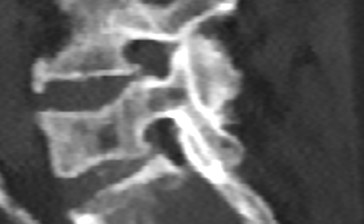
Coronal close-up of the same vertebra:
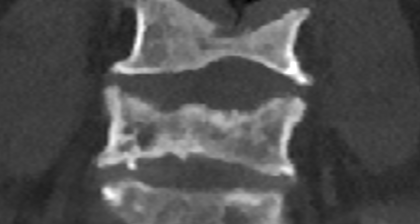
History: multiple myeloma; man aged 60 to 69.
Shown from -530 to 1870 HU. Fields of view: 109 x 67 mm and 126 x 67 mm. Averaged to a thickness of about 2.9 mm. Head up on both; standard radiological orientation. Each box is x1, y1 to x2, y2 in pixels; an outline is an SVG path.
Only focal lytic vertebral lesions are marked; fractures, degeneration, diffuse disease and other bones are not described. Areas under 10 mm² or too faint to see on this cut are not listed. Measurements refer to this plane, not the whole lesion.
Two enlarged CT reformats of a vertebra, sagittal then coronal, 40 keV virtual monoenergetic image; non-contrast, dual-layer spectral CT.
Lumbar spine.
Centered on L5. Also in view: L4.
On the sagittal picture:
- Osteolytic lesion, 9 x 7 mm, at x1=81 y1=48 x2=108 y2=70.
- Osteolytic lesion, 7 x 5 mm, at x1=100 y1=126 x2=115 y2=149.
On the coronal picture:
Osteolytic lesion, 13 x 6 mm, at x1=144 y1=23 x2=165 y2=65.
Osteolytic lesion, 8 x 6 mm, at x1=137 y1=123 x2=156 y2=146.
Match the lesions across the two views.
Sagittal x1=81 y1=48 x2=108 y2=70 matches coronal x1=144 y1=23 x2=165 y2=65; AP 8 mm, transverse 6 mm, craniocaudal 13 mm.
Sagittal x1=100 y1=126 x2=115 y2=149 matches coronal x1=137 y1=123 x2=156 y2=146; AP 5 mm, transverse 6 mm, craniocaudal 7 mm.